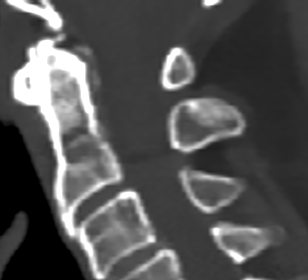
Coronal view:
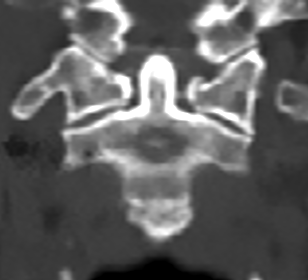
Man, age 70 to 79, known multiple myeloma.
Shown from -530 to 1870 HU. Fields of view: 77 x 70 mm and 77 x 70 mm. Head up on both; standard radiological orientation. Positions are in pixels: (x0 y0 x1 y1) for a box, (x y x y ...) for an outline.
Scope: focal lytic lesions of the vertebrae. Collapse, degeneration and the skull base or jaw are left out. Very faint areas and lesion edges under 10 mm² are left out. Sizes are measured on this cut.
Sagittal and coronal CT close-ups of one vertebra, virtual monoenergetic reconstruction at 40 keV; unenhanced low-dose dual-energy scan.
Region: cervical spine.
Centered on C2. Also in view: C1, C3 and C4.
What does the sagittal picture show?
Osteolytic lesion, 10 x 8 mm, outline (72 127 84 128 87 132 78 134 69 146 89 144 99 154 83 155 75 162 67 160 62 136).
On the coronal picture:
Osteolytic lesion, 15 x 9 mm, at (127 127 187 162).
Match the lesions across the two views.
The lesion at (62 127 99 162) (sagittal) is the one at (127 127 187 162) (coronal): 9 mm front to back, 15 mm side to side, 9 mm tall.